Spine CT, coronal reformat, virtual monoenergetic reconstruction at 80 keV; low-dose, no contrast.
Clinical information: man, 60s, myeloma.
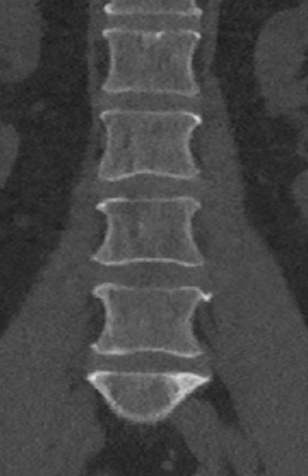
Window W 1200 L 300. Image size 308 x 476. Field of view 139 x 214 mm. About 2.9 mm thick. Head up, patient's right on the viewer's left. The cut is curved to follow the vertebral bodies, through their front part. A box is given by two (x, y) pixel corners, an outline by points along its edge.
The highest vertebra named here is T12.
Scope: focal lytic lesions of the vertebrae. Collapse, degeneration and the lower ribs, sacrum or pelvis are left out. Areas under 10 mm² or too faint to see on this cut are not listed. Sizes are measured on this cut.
Vertebrae in view: T12 to L5.
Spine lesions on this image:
[{"label": "focal osteolytic lesion", "size": "6 x 5 mm", "location": "(127, 227)-(138, 237)"}]